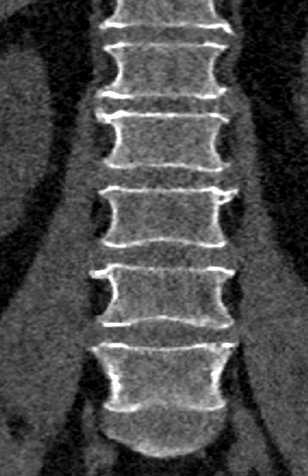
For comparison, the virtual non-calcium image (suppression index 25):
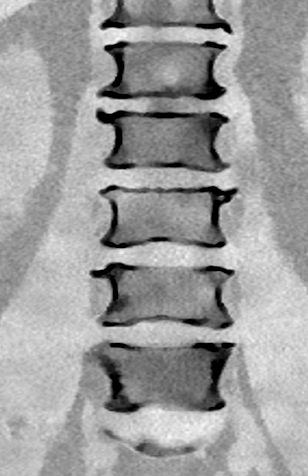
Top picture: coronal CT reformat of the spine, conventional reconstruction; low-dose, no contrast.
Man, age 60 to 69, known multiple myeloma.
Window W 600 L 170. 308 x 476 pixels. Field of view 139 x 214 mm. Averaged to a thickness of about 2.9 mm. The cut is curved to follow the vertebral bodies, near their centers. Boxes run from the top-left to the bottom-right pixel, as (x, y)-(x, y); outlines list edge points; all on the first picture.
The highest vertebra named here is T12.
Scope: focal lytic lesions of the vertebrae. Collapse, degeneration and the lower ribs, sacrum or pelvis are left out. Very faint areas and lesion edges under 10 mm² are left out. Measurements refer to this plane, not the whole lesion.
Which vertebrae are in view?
The image shows T12 to L5.
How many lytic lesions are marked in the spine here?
Two lytic lesions.
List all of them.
- Partly shown lytic lesion, at (172, 0)-(182, 10).
- 0.9 x 0.7 cm lytic lesion, at (162, 69)-(177, 84).